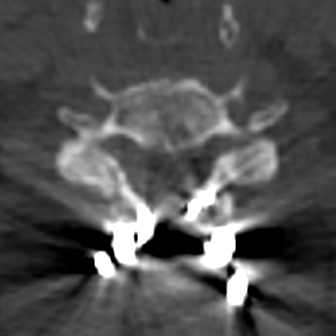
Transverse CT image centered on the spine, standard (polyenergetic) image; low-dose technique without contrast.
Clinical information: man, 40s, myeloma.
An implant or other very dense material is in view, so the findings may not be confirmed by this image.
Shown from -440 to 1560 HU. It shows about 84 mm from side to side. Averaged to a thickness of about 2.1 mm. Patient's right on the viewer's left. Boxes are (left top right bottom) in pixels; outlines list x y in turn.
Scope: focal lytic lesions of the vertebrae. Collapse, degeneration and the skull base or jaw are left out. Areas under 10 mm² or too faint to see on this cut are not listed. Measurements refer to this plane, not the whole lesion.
Cervical spine.
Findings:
8 x 5 mm osteolytic lesion, at (162 123 191 143).
In all, one osteolytic lesion on this image.